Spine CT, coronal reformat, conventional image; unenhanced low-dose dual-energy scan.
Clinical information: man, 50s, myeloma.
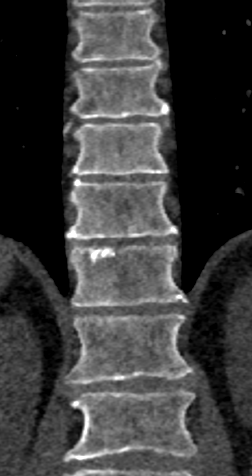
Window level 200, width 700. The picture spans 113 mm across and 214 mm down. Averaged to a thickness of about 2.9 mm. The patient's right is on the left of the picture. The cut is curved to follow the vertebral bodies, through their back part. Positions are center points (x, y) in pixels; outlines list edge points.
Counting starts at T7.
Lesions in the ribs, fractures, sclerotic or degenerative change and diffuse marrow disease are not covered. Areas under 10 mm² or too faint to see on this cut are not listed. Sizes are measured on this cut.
Vertebrae in view: T7 to L3.
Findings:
Focal lytic lesion, 0.7 x 0.5 cm, at center (88, 105). 1.1 x 0.7 cm focal lytic lesion, at center (99, 195); attenuation near 100 HU.
Summary: two focal lytic lesions. Largest: 1.1 x 0.7 cm.